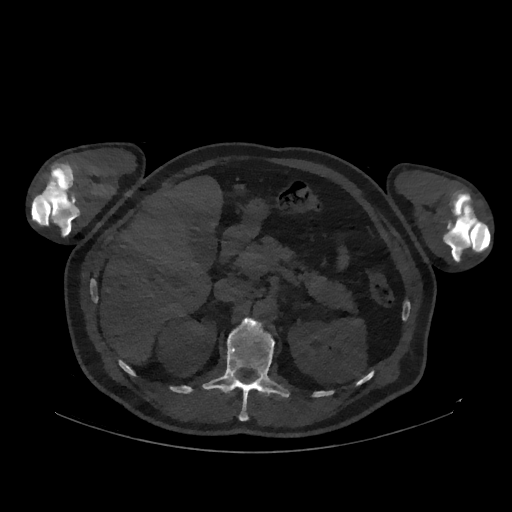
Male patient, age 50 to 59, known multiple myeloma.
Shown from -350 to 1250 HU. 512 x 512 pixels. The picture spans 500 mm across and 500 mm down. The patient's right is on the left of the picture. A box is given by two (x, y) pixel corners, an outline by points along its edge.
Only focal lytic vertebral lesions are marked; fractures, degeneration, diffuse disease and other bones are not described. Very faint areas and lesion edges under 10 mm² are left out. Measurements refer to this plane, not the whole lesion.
Transverse CT image of the body, 40 keV virtual monoenergetic image; non-contrast, dual-layer spectral CT.
Lumbar spine.
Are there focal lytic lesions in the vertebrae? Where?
No focal lytic lesion is marked on this image.